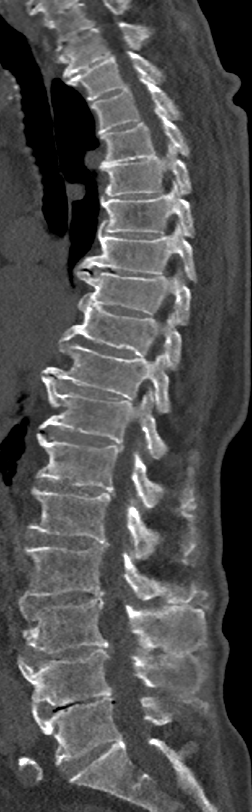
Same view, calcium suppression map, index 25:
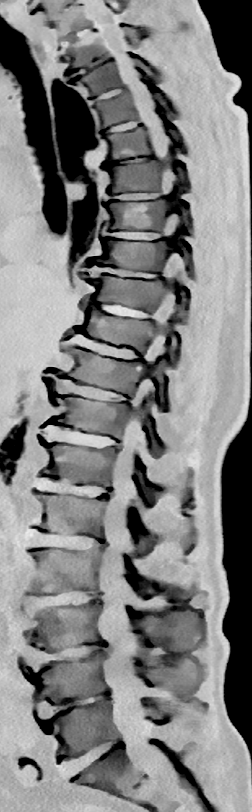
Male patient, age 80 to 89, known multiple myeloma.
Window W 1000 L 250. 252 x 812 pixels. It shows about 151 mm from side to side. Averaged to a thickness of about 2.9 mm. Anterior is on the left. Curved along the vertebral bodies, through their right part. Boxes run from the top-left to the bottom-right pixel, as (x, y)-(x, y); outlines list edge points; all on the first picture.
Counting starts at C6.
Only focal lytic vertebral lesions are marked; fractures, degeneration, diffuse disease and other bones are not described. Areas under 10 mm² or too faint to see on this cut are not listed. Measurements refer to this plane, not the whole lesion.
Top picture: sagittal reconstruction of a spine CT, conventional image; low-dose, no contrast.
Levels shown: C6 to L5.
Lesions:
| Finding | Size | Location |
|---|---|---|
| focal lytic lesion | 8 mm | (121, 148)-(134, 155) |
| focal lytic lesion | 14 mm | in 2 parts (size of the first), (125, 205)-(147, 219) and (140, 214)-(150, 225) |